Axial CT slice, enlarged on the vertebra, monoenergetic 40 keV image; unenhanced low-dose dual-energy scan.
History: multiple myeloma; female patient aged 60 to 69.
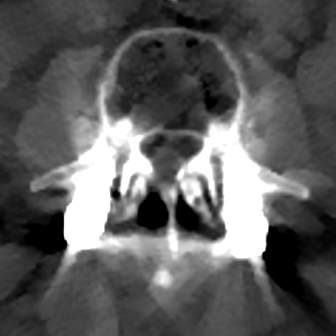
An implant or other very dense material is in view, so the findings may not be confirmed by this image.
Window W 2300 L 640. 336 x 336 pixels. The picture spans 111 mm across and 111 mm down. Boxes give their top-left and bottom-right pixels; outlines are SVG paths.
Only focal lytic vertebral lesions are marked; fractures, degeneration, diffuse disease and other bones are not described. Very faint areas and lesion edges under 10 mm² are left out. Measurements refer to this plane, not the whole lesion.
Region: lumbar spine.
Vertebra: x1=31 y1=28 x2=307 y2=251.
Findings:
No lytic lesion is recorded on this cut.